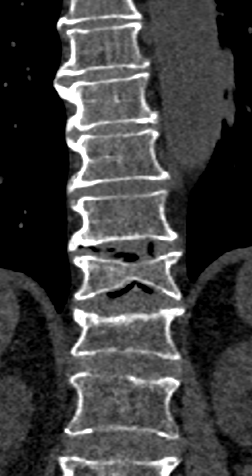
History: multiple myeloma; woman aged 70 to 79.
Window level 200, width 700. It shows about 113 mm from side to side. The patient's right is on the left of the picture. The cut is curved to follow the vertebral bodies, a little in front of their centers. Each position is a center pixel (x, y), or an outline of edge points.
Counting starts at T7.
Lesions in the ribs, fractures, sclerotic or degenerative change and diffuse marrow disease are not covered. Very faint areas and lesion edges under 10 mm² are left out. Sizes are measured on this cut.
Spine CT, coronal reformat, conventional reconstruction; unenhanced low-dose dual-energy scan.
Vertebrae in view: T7 to L3.
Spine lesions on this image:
Lytic lesion, 5 x 3 mm, at center (99, 57). Lytic lesion, 14 x 10 mm, outline (144, 327) (150, 340) (150, 334) (156, 338) (160, 336) (162, 330) (163, 331) (164, 346) (162, 350) (155, 350) (152, 347) (148, 349) (147, 343) (142, 341) (142, 337) (139, 337) (139, 333); mean about 50 HU. Lytic lesion, partly shown, at center (85, 470).
Total: three lytic lesions.